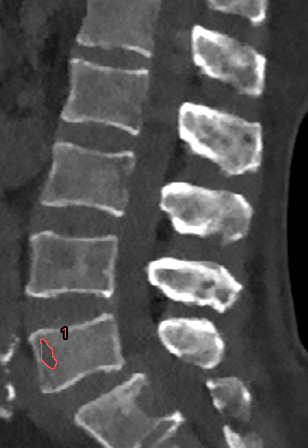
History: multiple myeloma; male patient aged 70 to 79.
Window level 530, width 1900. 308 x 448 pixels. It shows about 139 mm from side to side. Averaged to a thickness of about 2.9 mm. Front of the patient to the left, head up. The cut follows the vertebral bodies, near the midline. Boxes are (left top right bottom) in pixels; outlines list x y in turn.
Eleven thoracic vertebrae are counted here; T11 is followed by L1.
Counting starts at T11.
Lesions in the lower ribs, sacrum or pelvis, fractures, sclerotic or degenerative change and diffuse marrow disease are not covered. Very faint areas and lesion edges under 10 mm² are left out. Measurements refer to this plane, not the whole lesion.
Sagittal CT reformat of the spine, virtual monoenergetic reconstruction at 40 keV; non-contrast, dual-layer spectral CT.
Vertebrae in view: T11 to L5.
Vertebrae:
T11: (209 0 264 21)
L1: (78 0 264 94)
L2: (61 60 260 174)
L3: (42 143 251 237)
L4: (26 231 240 311)
L5: (29 313 223 392)
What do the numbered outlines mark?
1. 14 x 6 mm osteolytic lesion, at (41 339 55 367).